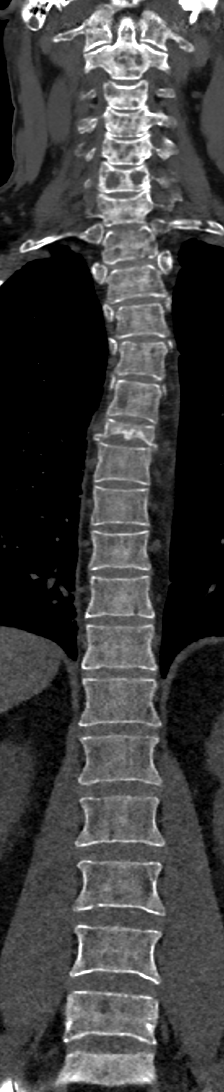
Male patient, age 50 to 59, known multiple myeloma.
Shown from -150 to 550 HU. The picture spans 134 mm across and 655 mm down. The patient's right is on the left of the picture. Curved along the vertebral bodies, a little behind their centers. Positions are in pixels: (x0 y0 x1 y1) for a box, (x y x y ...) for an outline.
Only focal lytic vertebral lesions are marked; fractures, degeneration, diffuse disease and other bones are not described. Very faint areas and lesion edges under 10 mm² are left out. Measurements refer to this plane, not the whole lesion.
Spine CT, coronal reformat, standard (polyenergetic) image; low-dose, no contrast.
The image shows C1 to L5.
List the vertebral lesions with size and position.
7 by 4 mm osteolytic lesion, in 2 parts (size of the first), (135 55 141 65) and (119 59 128 67). 4 by 3 mm osteolytic lesion, at (132 157 137 163). 10 by 8 mm osteolytic lesion, in 2 parts (size of the first), (106 173 118 186) and (130 172 144 184). Osteolytic lesion, 15 by 6 mm, at (150 270 162 292). 12 by 7 mm osteolytic lesion, at (116 320 132 334). Osteolytic lesion, 7 by 5 mm, at (151 307 159 316). Osteolytic lesion, 8 by 6 mm, at (117 395 126 407). Osteolytic lesion, 7 by 4 mm, at (108 424 116 432). Osteolytic lesion, 6 by 4 mm, at (99 495 105 505). 6 by 4 mm osteolytic lesion, at (108 536 115 544). 6 by 5 mm osteolytic lesion, at (135 535 144 543). 5 by 2 mm osteolytic lesion, at (134 606 137 614). 12 by 6 mm osteolytic lesion, at (88 814 98 833). 17 by 7 mm osteolytic lesion, at (86 865 100 890). Osteolytic lesion, 6 by 5 mm, at (112 892 121 899). Osteolytic lesion, 12 by 5 mm, at (142 878 150 896). Osteolytic lesion, 7 by 5 mm, at (87 930 97 937). Osteolytic lesion, 12 by 6 mm, at (99 995 110 1013).
In all, 18 osteolytic lesions on this image. The largest measures 17 by 7 mm.